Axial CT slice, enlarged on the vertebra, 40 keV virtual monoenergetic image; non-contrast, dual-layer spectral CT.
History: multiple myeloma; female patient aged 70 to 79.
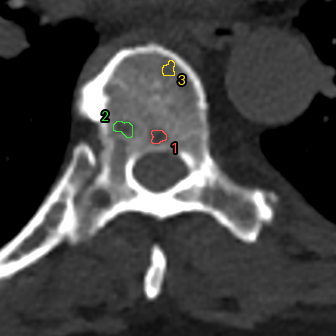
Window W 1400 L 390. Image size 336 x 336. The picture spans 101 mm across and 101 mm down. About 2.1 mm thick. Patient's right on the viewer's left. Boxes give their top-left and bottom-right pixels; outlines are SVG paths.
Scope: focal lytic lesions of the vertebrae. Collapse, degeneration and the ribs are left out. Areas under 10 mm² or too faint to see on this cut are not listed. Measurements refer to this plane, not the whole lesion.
The slice lies in the thoracic spine.
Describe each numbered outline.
1. 4 x 3 mm focal lytic lesion, at x1=152 y1=131 x2=165 y2=142.
2. 6 x 4 mm focal lytic lesion, at x1=114 y1=122 x2=131 y2=136.
3. 4 x 3 mm focal lytic lesion, at x1=163 y1=61 x2=173 y2=74.